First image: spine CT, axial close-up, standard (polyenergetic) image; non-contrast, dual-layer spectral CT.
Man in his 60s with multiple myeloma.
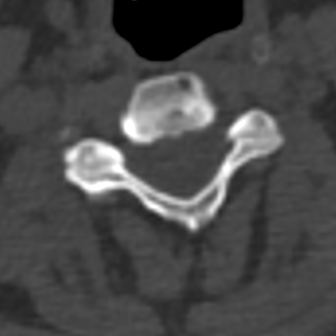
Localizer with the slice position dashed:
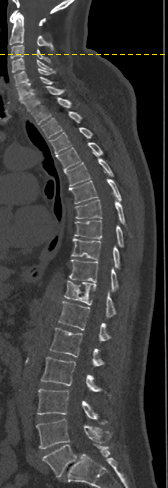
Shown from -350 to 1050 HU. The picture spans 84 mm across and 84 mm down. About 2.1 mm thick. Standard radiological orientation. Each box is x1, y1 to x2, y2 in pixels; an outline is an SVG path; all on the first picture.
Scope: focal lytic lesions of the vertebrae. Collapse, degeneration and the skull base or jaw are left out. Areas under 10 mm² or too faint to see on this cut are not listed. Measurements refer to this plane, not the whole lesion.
The slice cuts parts of C3 and C4.
C3 lies at x1=65 y1=72 x2=283 y2=230.
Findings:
No lytic lesion was outlined on this cut.